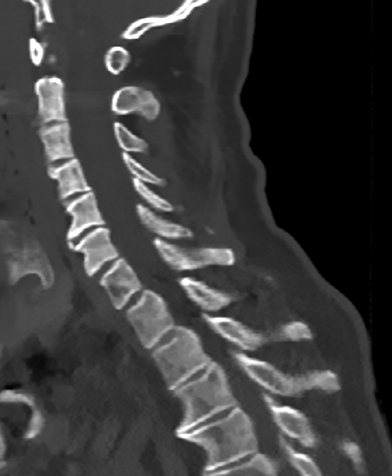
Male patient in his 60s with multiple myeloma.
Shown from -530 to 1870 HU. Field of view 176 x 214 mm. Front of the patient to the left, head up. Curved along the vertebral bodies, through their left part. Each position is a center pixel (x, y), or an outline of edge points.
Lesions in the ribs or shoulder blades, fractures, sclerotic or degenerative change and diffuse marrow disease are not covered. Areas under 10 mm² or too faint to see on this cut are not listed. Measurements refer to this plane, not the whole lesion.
Sagittal CT reformat of the spine, monoenergetic 40 keV image; unenhanced low-dose dual-energy scan.
The image shows C1 to T5.
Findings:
8 x 5 mm osteolytic lesion, at center (117, 291).
7 x 4 mm osteolytic lesion, at center (166, 361).
10 x 5 mm osteolytic lesion, at center (202, 405).
10 x 6 mm osteolytic lesion, at center (219, 436).
Partly shown osteolytic lesion, at center (255, 472).